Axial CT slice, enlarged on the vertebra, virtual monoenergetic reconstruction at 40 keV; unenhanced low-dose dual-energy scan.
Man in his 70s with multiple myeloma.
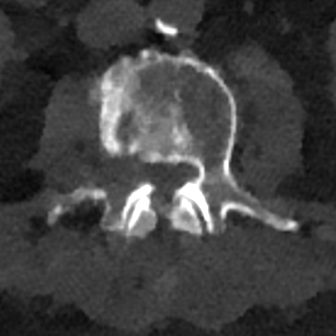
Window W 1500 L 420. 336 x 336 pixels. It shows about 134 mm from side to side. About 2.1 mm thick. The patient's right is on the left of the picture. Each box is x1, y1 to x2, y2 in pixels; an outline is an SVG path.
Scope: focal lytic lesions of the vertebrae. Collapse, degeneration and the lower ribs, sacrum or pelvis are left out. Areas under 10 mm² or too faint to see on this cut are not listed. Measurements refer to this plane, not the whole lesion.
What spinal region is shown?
Lumbar spine.
The slice cuts parts of L2 and L3.
Vertebra: x1=51 y1=50 x2=296 y2=232.
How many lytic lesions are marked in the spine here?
One focal lytic lesion.
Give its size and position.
- Focal lytic lesion, 42 by 17 mm, outline M187 66L199 72L203 78L197 89L200 99L213 89L223 96L216 119L217 123L225 124L223 145L218 154L220 161L209 169L204 165L200 149L204 141L190 132L182 116L184 111L180 92L189 78H183L180 71Z.